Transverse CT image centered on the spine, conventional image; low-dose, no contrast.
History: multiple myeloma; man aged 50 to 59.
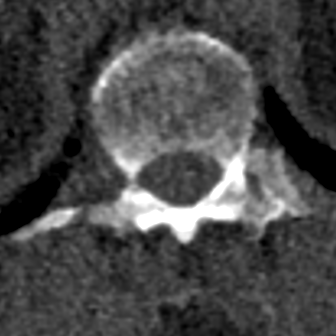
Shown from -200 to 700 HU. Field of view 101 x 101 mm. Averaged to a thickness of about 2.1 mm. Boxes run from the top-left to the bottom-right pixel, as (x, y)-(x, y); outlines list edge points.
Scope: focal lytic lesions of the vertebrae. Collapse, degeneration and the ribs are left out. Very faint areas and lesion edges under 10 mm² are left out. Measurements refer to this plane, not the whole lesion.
Region: thoracic spine.
Lesions:
0.9 x 0.4 cm lytic lesion, at (132, 85)-(155, 105).